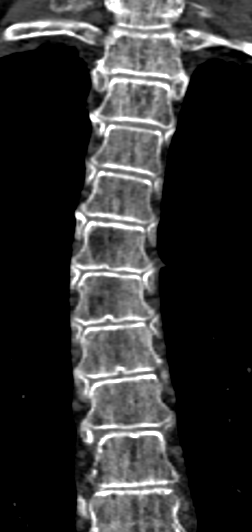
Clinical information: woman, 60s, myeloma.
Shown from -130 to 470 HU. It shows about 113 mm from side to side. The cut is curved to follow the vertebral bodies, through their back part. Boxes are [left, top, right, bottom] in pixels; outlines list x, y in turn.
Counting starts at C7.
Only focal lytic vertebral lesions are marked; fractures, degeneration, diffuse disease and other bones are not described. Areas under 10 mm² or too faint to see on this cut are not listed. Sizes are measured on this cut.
Coronal CT reformat of the spine, standard (polyenergetic) image; unenhanced low-dose dual-energy scan.
Vertebrae in view: C7 to T10.
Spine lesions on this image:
[{"label": "lytic lesion", "size": "0.7 x 0.5 cm", "location": "[102, 101, 112, 114]"},
{"label": "lytic lesion", "size": "1.4 x 0.9 cm", "location": "outline [143, 86, 152, 88, 153, 98, 151, 100, 151, 105, 139, 114, 137, 109, 138, 106, 131, 102, 130, 99, 135, 94, 138, 94]"},
{"label": "lytic lesion", "size": "1.2 x 0.8 cm", "location": "outline [92, 232, 100, 232, 103, 236, 103, 240, 106, 244, 105, 253, 103, 255, 92, 256, 91, 254, 89, 237]"},
{"label": "lytic lesion", "size": "1.9 x 1.3 cm", "location": "outline [106, 282, 118, 283, 114, 288, 114, 294, 118, 302, 114, 309, 116, 316, 99, 306, 97, 307, 99, 314, 90, 315, 89, 298, 97, 297, 101, 292, 107, 292, 107, 289, 100, 288, 102, 283]"},
{"label": "lytic lesion", "size": "1.1 x 0.7 cm", "location": "[107, 330, 129, 345]"},
{"label": "lytic lesion", "size": "0.9 x 0.4 cm", "location": "[94, 463, 103, 481]"},
{"label": "lytic lesion", "size": "0.9 x 0.5 cm", "location": "[96, 504, 108, 522]"},
{"label": "lytic lesion", "size": "1.6 x 1.2 cm", "location": "outline [149, 495, 162, 495, 169, 498, 170, 505, 165, 514, 171, 517, 171, 521, 163, 521, 157, 517, 151, 517, 149, 521, 144, 521, 144, 508]"}]